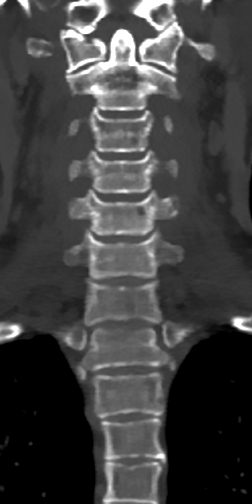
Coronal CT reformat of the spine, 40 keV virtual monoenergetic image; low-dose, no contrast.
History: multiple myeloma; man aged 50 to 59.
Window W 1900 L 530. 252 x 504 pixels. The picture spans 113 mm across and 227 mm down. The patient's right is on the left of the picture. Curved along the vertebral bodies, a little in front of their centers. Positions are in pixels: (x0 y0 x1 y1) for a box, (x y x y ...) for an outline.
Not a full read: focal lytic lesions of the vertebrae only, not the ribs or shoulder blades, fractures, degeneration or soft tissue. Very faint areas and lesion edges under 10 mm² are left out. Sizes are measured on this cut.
Levels shown: C1 to T4.
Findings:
[{"label": "focal osteolytic lesion", "size": "4 x 3 mm", "location": "(75 82 82 90)"},
{"label": "focal osteolytic lesion", "size": "16 x 9 mm", "location": "(105 68 140 88)"},
{"label": "focal osteolytic lesion", "size": "5 x 4 mm", "location": "(137 206 147 214)"},
{"label": "focal osteolytic lesion", "size": "4 x 4 mm", "location": "(147 382 155 390)"},
{"label": "focal osteolytic lesion", "size": "8 x 3 mm", "location": "(113 472 119 488)"}]